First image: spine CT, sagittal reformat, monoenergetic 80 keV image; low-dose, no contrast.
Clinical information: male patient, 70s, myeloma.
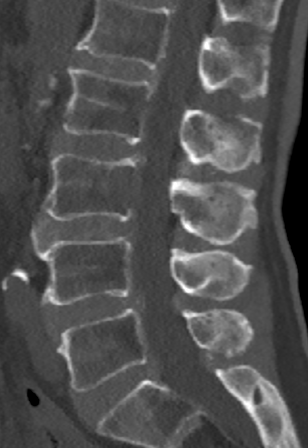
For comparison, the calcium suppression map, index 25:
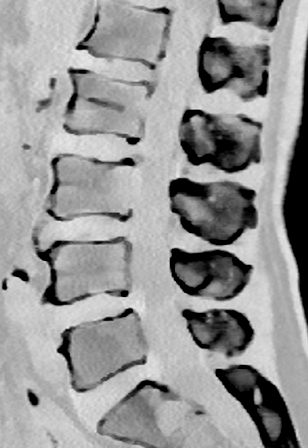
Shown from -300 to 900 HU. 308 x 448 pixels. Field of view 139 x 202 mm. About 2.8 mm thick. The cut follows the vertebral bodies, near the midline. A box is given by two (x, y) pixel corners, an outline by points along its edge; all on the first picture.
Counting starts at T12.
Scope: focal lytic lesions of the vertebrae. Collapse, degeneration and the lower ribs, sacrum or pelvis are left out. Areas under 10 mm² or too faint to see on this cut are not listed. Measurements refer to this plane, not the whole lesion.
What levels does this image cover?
Vertebrae in view: T12 to L5.
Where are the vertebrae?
T12: (217, 0)-(282, 30); L1: (76, 0)-(268, 100); L2: (63, 69)-(259, 171); L3: (44, 154)-(257, 245); L4: (34, 237)-(251, 305); L5: (57, 308)-(253, 392)
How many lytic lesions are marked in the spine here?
One focal lytic lesion.
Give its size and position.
- Focal lytic lesion, 22 x 11 mm, at (109, 166)-(133, 213).